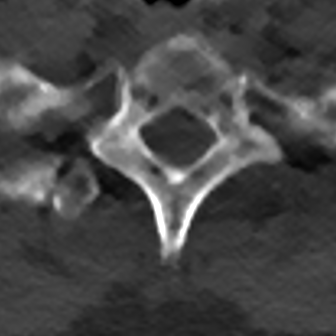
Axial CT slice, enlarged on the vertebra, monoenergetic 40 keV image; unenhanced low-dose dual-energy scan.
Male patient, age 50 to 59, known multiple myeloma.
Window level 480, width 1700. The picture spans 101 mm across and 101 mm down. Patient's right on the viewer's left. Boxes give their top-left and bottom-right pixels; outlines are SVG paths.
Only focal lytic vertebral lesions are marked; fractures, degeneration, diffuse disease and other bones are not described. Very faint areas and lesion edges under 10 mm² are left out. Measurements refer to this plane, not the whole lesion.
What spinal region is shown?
The slice lies in the cervical and thoracic spine.
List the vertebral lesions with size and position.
- 5 x 4 mm osteolytic lesion, at x1=132 y1=86 x2=144 y2=98.
- 5 x 4 mm osteolytic lesion, at x1=220 y1=93 x2=232 y2=108.